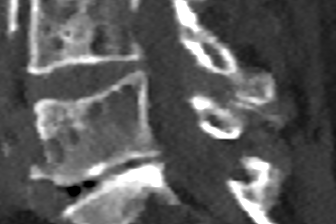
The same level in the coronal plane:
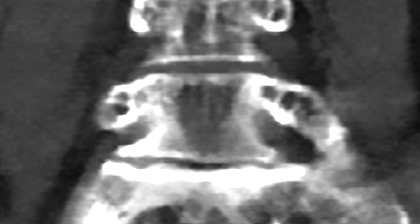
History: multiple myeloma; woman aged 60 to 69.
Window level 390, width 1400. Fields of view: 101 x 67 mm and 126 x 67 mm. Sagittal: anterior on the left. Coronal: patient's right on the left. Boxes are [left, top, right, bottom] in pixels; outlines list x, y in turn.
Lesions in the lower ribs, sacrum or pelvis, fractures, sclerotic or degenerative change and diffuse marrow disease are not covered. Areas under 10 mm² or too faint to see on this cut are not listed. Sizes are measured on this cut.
Sagittal and coronal CT close-ups of one vertebra, virtual monoenergetic reconstruction at 40 keV; unenhanced low-dose dual-energy scan.
Region: lumbar spine.
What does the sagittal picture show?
- Partly shown focal lytic lesion, in 3 parts, [114, 0, 132, 54], [44, 0, 75, 20] and [90, 28, 107, 54].
- 13 x 8 mm focal lytic lesion, in 2 parts (size of the first), outline [62, 121, 69, 123, 79, 139, 76, 143, 66, 146, 62, 161, 59, 162, 56, 153, 47, 148, 47, 143, 60, 133] and [89, 103, 101, 118].
- 15 x 8 mm focal lytic lesion, at [109, 85, 137, 136].
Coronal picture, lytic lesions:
Partly shown focal lytic lesion, at [187, 0, 205, 30].
19 x 16 mm focal lytic lesion, at [177, 84, 233, 142].
8 x 4 mm focal lytic lesion, at [284, 93, 309, 105].
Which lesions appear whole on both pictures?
The lesion at [109, 85, 137, 136] (sagittal) is the one at [177, 84, 233, 142] (coronal): 8 mm front to back, 17 mm side to side, 18 mm tall.